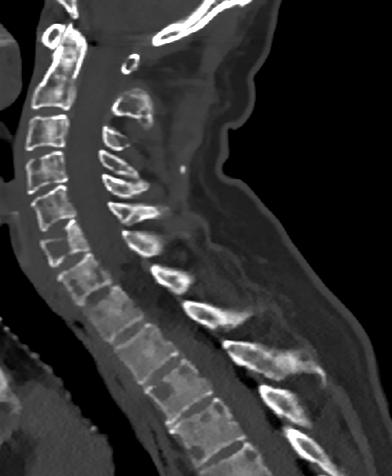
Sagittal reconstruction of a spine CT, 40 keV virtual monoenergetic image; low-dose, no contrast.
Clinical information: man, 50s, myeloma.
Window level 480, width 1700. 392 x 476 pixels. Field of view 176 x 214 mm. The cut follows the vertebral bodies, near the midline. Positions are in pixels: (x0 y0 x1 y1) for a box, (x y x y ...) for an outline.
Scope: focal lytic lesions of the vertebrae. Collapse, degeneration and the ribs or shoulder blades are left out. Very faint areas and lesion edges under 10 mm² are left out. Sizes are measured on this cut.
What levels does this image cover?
Levels shown: C1 to T5.
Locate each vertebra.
C1: (42 24 138 72)
C2: (31 24 151 126)
C3: (24 114 128 150)
C4: (26 150 136 192)
C5: (31 174 147 230)
C6: (40 203 161 266)
C7: (59 230 158 304)
T1: (87 265 188 341)
T2: (116 301 244 383)
T3: (146 341 325 423)
T4: (170 385 305 466)
T5: (200 426 338 475)
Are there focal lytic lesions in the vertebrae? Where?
Focal lytic lesion, 7 x 4 mm, at (44 78 56 89).
Focal lytic lesion, 7 x 3 mm, at (63 83 69 98).
Focal lytic lesion, 10 x 4 mm, at (29 123 41 144).
Focal lytic lesion, 13 x 5 mm, at (31 158 42 186).
Focal lytic lesion, 6 x 4 mm, at (42 209 51 221).
Focal lytic lesion, 13 x 10 mm, outline (63 232 67 234 67 245 69 249 66 255 53 258 46 247 46 244 53 241 57 235).
Focal lytic lesion, 9 x 4 mm, at (70 279 83 295).
Focal lytic lesion, 7 x 4 mm, at (94 269 103 283).
Focal lytic lesion, 10 x 8 mm, at (152 382 173 400).
Focal lytic lesion, 6 x 4 mm, at (178 366 190 374).
Focal lytic lesion, 7 x 6 mm, at (189 446 203 458).
Focal lytic lesion, 4 x 3 mm, at (201 412 210 418).
Focal lytic lesion, 5 x 4 mm, at (246 451 255 460).